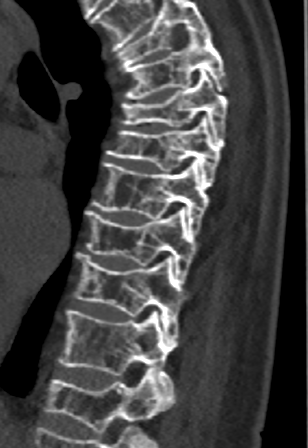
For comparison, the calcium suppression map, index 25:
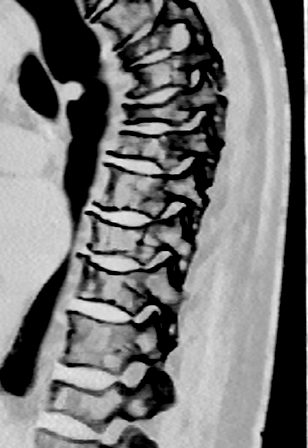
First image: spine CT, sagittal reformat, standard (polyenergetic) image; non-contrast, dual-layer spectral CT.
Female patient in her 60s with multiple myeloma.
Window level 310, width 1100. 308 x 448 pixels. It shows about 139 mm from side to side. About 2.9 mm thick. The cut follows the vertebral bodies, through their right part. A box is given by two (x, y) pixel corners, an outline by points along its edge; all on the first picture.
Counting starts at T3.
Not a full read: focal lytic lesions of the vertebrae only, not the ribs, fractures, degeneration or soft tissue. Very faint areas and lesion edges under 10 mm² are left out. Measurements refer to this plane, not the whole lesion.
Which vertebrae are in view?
Levels shown: T3 to L2.
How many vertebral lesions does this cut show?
Ten lytic lesions.
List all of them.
- Lytic lesion, 1.3 x 0.8 cm, outline (115, 4) (118, 4) (125, 10) (121, 17) (125, 22) (126, 31) (111, 22) (111, 18) (108, 14).
- Lytic lesion, 1.0 x 0.8 cm, at (152, 64)-(168, 85).
- Lytic lesion, 0.9 x 0.5 cm, seen as 2 separate areas, of which the first was measured, (154, 105)-(172, 117) and (176, 112)-(188, 119).
- Lytic lesion, 1.0 x 0.8 cm, seen as 2 separate areas, of which the first was measured, (143, 139)-(164, 157) and (124, 147)-(135, 152).
- Lytic lesion, 2.1 x 1.4 cm, outline (123, 175) (131, 175) (137, 180) (153, 179) (155, 181) (149, 183) (149, 188) (146, 192) (139, 189) (135, 182) (127, 184) (131, 192) (140, 197) (140, 201) (135, 207) (132, 206) (132, 198) (122, 206) (115, 204) (117, 181).
- Lytic lesion, 1.9 x 1.0 cm, seen as 2 separate areas, of which the first was measured, (100, 227)-(140, 249) and (145, 235)-(155, 244).
- Lytic lesion, 1.9 x 1.1 cm, seen as 2 separate areas, of which the first was measured, (102, 273)-(131, 306) and (82, 292)-(92, 297).
- Lytic lesion, 1.4 x 0.8 cm, at (148, 275)-(171, 298).
- Lytic lesion, 2.1 x 1.4 cm, outline (96, 325) (110, 329) (110, 333) (107, 337) (107, 351) (116, 358) (120, 356) (119, 363) (114, 368) (107, 366) (99, 354) (87, 355) (87, 338) (91, 334) (91, 329).
- Lytic lesion, 2.1 x 1.3 cm, seen as 2 separate areas, of which the first was measured, outline (111, 390) (116, 391) (120, 397) (120, 401) (102, 418) (92, 421) (89, 416) (91, 414) (88, 411) (81, 413) (76, 412) (80, 409) (82, 401) (82, 397) (78, 395) (79, 393) (94, 398) (102, 398) and (55, 388)-(70, 407).